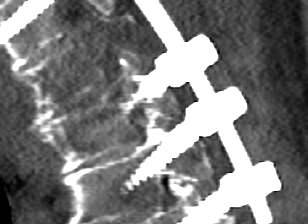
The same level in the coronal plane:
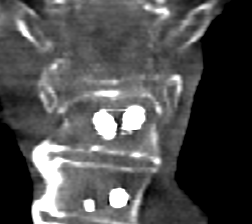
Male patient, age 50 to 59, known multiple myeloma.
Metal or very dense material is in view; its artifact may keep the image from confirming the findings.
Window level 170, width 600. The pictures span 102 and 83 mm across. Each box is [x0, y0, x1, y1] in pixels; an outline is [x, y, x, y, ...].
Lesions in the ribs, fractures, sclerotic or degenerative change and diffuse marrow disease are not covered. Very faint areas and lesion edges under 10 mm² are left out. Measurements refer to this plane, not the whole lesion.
Sagittal and coronal CT close-ups of one vertebra, conventional reconstruction; unenhanced low-dose dual-energy scan.
The pictures show the thoracic spine.
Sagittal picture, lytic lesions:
No focal lytic lesion is marked on this image.
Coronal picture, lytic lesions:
No lytic lesion was outlined on this cut.